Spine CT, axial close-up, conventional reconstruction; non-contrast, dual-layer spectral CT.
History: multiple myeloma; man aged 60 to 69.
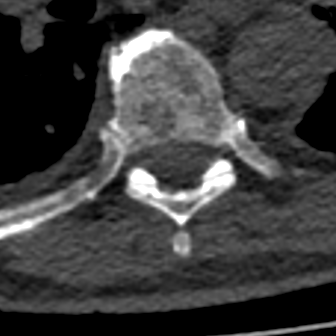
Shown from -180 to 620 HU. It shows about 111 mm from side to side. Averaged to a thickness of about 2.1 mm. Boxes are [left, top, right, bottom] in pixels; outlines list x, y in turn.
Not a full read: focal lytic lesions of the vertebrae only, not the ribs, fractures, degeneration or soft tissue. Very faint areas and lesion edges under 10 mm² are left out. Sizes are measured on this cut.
Region: thoracic spine.
Spine lesions on this image:
13 mm focal lytic lesion, at [139, 100, 175, 138]; mean about 100 HU. 12 mm focal lytic lesion, at [174, 65, 199, 93]; mean about 90 HU.
Total: two focal lytic lesions.